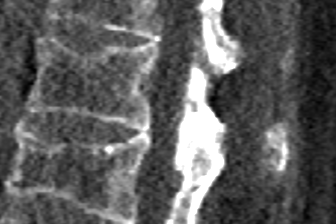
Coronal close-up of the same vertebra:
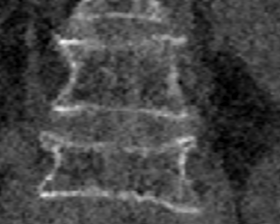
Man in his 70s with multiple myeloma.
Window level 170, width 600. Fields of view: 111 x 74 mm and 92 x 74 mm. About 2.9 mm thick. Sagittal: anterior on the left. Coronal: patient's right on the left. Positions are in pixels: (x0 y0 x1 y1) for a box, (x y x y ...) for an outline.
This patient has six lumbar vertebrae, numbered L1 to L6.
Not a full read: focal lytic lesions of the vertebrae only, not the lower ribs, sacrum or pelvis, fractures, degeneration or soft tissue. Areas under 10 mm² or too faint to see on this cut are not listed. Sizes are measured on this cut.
Sagittal and coronal CT close-ups of one vertebra, conventional reconstruction; low-dose, no contrast.
Region: thoracic and lumbar spine.
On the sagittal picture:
21 x 12 mm focal osteolytic lesion, outline (61 58 66 58 75 78 83 82 85 89 81 91 79 97 82 100 97 101 96 106 88 107 88 103 78 106 72 100 69 105 57 105 60 94 57 90 60 85 45 70 55 68).
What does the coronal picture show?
24 x 13 mm focal osteolytic lesion, outline (92 56 108 56 112 59 116 56 125 56 130 62 102 68 104 83 108 89 101 92 100 104 82 99 73 102 70 100 73 90 84 85 78 80 84 70 84 62).
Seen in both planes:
The lesion at (45 58 98 107) (sagittal) is the one at (70 56 130 104) (coronal): 18 mm front to back, 20 mm side to side, 16 mm tall.